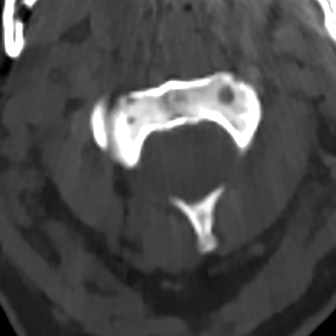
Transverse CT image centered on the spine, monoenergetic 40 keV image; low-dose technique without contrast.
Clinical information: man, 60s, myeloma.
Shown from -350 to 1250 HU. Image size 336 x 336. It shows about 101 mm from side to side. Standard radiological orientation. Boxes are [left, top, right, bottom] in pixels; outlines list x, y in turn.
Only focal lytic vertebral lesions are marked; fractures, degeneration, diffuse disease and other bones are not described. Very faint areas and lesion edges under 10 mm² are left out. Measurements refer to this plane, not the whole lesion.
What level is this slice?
The slice cuts parts of C1 and C2.
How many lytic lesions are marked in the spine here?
No lytic lesion was outlined on this cut.